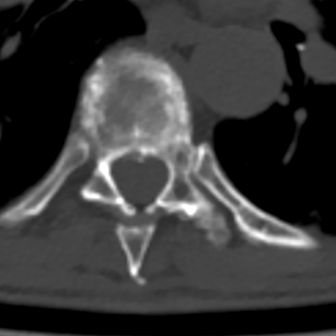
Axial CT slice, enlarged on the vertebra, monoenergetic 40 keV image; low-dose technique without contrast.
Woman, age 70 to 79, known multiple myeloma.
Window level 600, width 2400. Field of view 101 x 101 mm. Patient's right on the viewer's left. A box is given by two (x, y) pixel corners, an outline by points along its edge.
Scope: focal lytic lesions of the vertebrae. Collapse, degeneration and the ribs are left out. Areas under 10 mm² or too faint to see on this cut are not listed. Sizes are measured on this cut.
Region: thoracic spine.
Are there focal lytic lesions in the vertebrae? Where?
No lytic lesion was outlined on this cut.